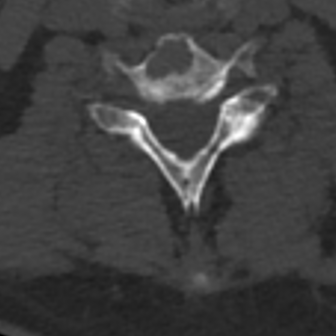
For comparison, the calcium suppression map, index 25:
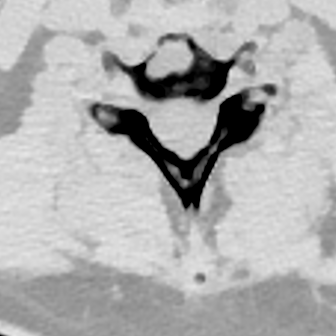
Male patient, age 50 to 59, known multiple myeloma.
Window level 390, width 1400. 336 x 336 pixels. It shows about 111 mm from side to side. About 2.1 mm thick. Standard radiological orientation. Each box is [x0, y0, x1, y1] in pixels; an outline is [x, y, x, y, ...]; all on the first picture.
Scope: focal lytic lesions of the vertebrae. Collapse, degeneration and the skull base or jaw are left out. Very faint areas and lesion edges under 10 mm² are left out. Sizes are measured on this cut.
First image: spine CT, axial close-up, conventional reconstruction; non-contrast, dual-layer spectral CT.
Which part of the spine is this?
Cervical spine.
The slice cuts parts of C6 and C7.
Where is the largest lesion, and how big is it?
Lytic lesion, 16 x 11 mm, at [146, 40, 192, 77].